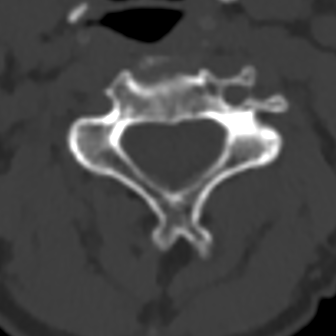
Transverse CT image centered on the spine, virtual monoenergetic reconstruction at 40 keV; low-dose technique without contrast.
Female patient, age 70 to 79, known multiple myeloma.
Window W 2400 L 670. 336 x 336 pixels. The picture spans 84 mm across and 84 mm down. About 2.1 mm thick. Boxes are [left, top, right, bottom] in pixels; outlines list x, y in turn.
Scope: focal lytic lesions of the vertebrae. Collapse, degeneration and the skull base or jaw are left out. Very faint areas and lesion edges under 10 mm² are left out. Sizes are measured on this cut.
The slice lies in the cervical spine.
The vertebra's cross-section is at [67, 66, 287, 253].
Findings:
No lytic lesion is recorded on this cut.